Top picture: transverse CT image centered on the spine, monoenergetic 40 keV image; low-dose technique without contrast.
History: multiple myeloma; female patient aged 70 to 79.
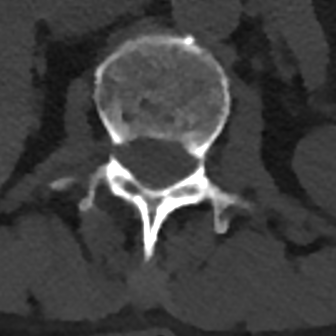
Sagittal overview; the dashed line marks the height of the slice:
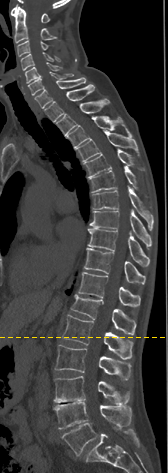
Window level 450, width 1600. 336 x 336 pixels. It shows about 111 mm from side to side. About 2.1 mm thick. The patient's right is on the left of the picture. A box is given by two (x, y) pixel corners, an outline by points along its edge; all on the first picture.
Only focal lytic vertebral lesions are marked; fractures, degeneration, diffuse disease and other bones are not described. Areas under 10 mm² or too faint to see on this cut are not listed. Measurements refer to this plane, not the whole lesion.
This is L1.
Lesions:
8 by 4 mm focal osteolytic lesion, at (104, 76)-(116, 99).
In all, one focal osteolytic lesion on this image.